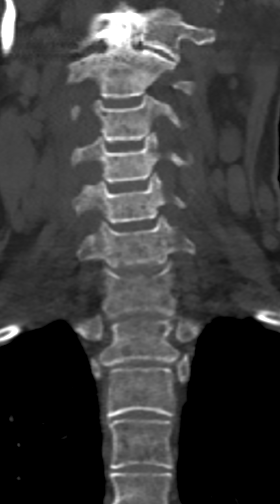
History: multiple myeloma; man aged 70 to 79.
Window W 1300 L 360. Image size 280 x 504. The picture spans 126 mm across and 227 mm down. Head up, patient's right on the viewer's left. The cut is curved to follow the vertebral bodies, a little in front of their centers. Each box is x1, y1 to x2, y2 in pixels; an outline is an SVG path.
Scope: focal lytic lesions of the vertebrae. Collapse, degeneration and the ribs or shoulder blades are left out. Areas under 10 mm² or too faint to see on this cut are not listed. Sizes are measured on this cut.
Spine CT, coronal reformat, conventional image; low-dose technique without contrast.
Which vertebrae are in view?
Levels shown: C1 to T4.
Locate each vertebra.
C1: x1=90 y1=10 x2=214 y2=60
C2: x1=70 y1=26 x2=192 y2=97
C3: x1=72 y1=96 x2=179 y2=141
C4: x1=72 y1=134 x2=186 y2=182
C5: x1=72 y1=175 x2=184 y2=222
C6: x1=76 y1=217 x2=194 y2=267
C7: x1=102 y1=264 x2=175 y2=316
T1: x1=100 y1=319 x2=179 y2=365
T2: x1=106 y1=368 x2=175 y2=416
T3: x1=109 y1=419 x2=173 y2=467
T4: x1=109 y1=473 x2=171 y2=503
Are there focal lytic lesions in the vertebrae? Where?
- 0.5 x 0.2 cm focal lytic lesion, at x1=113 y1=285 x2=123 y2=290.
- 0.4 x 0.3 cm focal lytic lesion, at x1=122 y1=348 x2=129 y2=354.
- 0.4 x 0.3 cm focal lytic lesion, at x1=157 y1=325 x2=164 y2=333.